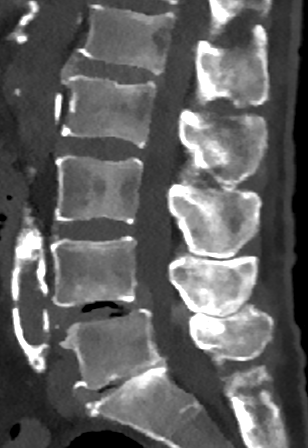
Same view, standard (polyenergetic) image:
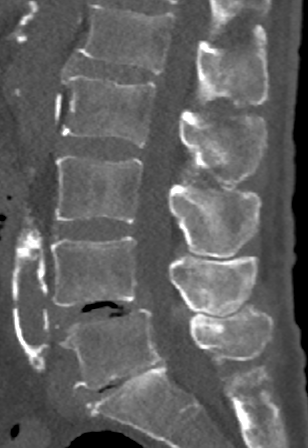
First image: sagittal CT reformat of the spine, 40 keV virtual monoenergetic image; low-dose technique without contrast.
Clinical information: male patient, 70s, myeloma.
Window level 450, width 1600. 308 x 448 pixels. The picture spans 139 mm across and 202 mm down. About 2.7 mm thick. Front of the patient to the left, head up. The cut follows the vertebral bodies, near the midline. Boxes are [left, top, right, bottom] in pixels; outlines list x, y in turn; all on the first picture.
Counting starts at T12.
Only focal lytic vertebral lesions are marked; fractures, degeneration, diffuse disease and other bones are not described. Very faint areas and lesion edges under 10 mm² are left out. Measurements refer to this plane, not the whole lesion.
The image shows T12 to L5.
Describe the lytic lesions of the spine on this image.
No lytic lesion was outlined on this cut.